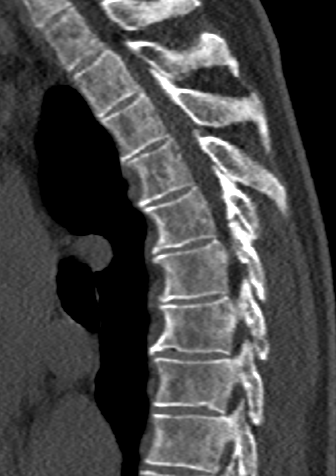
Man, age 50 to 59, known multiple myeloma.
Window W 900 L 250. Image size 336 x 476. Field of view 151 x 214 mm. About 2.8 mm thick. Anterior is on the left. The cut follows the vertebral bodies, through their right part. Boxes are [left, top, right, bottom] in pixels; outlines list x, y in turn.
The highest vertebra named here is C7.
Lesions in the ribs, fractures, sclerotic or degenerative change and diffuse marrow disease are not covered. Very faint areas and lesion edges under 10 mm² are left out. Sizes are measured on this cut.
Sagittal reconstruction of a spine CT, standard (polyenergetic) image; low-dose technique without contrast.
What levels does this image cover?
Levels shown: C7 to T10.
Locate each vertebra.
C7: [23, 0, 69, 27]; T1: [46, 0, 199, 69]; T2: [74, 33, 238, 116]; T3: [101, 75, 268, 159]; T4: [130, 136, 285, 209]; T5: [145, 172, 259, 251]; T6: [155, 222, 264, 300]; T7: [150, 281, 268, 360]; T8: [153, 343, 262, 424]; T9: [144, 404, 256, 475]; T10: [142, 463, 235, 475]
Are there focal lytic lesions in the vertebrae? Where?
- Osteolytic lesion, 9 by 4 mm, at [142, 47, 159, 60].
- Osteolytic lesion, 9 by 5 mm, at [120, 116, 131, 135].
- Osteolytic lesion, 10 by 7 mm, seen as 2 separate areas, of which the first was measured, [146, 154, 166, 169] and [146, 174, 160, 193].
- Osteolytic lesion, 8 by 6 mm, at [186, 330, 199, 346].
- Osteolytic lesion, 10 by 6 mm, at [171, 379, 184, 400].
- Osteolytic lesion, 9 by 6 mm, at [165, 419, 178, 437].